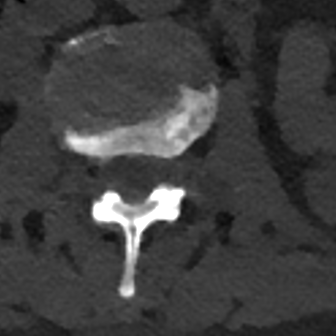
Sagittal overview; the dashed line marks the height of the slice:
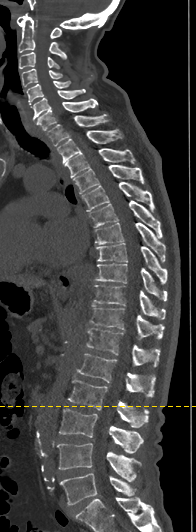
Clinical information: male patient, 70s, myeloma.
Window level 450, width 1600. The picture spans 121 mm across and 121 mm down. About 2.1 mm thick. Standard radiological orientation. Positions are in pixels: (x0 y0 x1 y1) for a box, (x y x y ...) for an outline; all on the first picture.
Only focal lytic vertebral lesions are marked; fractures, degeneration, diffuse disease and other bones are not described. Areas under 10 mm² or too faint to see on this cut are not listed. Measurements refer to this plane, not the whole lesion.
Top picture: spine CT, axial close-up, monoenergetic 40 keV image; non-contrast, dual-layer spectral CT.
The slice passes through L2.
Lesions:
No lytic lesion is recorded on this cut.